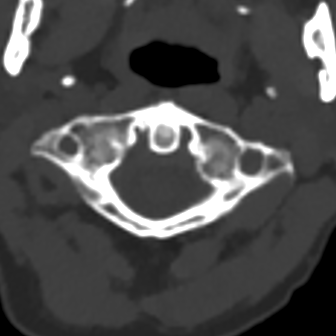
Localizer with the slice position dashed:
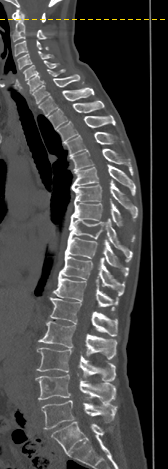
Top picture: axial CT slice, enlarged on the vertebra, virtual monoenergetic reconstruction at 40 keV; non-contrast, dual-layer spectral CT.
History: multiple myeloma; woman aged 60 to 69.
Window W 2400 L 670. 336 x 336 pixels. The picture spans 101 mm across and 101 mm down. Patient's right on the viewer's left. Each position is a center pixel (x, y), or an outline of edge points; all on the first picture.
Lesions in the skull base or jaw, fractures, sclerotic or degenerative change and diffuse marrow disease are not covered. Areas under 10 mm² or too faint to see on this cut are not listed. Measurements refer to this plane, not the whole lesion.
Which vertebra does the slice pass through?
Levels in the slice: C1 and C2.
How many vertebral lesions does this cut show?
No focal lytic lesion is marked on this image.